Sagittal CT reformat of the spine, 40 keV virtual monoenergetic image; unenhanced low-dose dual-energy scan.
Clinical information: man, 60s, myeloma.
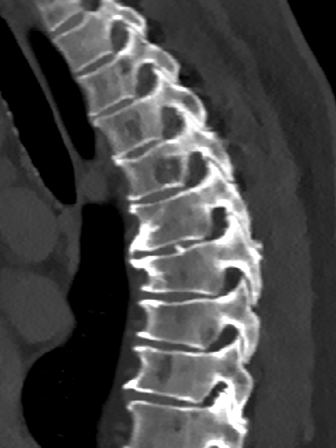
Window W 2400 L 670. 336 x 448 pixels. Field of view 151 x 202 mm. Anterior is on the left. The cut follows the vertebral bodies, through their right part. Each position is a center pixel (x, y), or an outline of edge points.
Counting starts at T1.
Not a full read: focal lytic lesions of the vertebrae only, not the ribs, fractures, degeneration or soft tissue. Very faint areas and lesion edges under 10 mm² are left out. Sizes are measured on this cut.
The image shows T1 to T10.
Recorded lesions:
Focal osteolytic lesion, 7 x 5 mm, at center (125, 67).
Focal osteolytic lesion, 12 x 7 mm, at center (133, 125).
Focal osteolytic lesion, 14 x 11 mm, at center (166, 169).
Focal osteolytic lesion, 9 x 5 mm, at center (171, 222).
Focal osteolytic lesion, 6 x 4 mm, at center (180, 317).
Focal osteolytic lesion, 6 x 3 mm, at center (209, 333).
Focal osteolytic lesion, 14 x 6 mm, at center (164, 369).